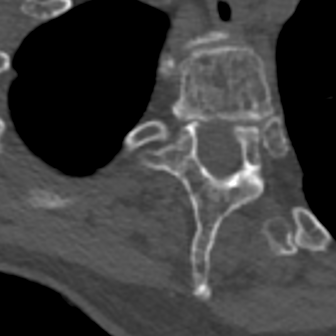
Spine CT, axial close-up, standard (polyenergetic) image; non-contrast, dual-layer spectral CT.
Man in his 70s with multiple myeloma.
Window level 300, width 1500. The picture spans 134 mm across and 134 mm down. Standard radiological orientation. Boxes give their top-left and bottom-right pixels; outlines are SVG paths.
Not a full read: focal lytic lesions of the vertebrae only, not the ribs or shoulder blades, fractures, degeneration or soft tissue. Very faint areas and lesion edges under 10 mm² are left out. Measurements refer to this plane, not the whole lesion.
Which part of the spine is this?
Region: thoracic spine.
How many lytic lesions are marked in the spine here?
Three lytic lesions.
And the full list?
Lytic lesion, 11 mm, seen as 2 separate areas, of which the first was measured, outline M219 65L223 68L226 77L227 91L205 81V76L210 75Z and x1=200 y1=57 x2=209 y2=64.
Lytic lesion, 6 mm, at x1=232 y1=60 x2=245 y2=67.
Lytic lesion, 5 mm, at x1=256 y1=90 x2=265 y2=101.